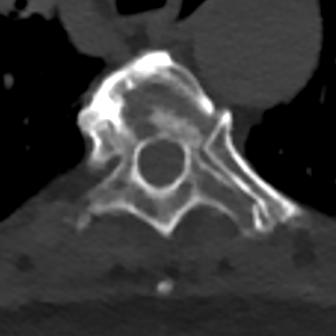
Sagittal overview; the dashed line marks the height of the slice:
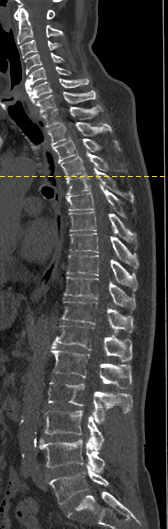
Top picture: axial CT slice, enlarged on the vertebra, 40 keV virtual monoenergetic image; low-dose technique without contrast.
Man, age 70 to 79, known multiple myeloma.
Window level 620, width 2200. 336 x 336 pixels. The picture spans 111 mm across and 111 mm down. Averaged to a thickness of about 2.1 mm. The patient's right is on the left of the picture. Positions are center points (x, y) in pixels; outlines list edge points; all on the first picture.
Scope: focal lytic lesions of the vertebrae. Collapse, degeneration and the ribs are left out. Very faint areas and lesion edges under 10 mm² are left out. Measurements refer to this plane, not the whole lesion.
The slice cuts parts of T4 and T5.
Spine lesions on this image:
| Label | Size on this cut | Position |
|---|---|---|
| osteolytic lesion | 7 x 2 mm | center (179, 75) |
| osteolytic lesion | 12 x 7 mm | outline (127, 110) (144, 110) (146, 120) (154, 126) (153, 133) (140, 137) (134, 126) (126, 120) (124, 113) |